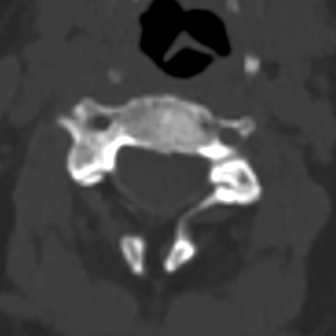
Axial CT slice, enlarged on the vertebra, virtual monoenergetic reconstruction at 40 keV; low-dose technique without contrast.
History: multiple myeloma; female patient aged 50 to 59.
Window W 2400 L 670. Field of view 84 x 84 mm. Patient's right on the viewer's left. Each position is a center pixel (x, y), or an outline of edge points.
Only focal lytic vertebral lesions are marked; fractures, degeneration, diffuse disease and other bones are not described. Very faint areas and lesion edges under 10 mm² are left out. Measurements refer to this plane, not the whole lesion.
The slice lies in the cervical spine.
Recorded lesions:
No lytic lesion was outlined on this cut.